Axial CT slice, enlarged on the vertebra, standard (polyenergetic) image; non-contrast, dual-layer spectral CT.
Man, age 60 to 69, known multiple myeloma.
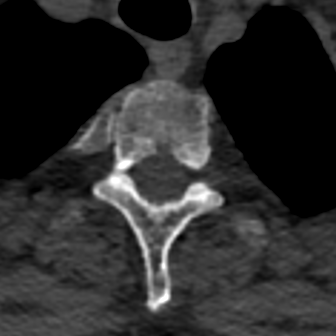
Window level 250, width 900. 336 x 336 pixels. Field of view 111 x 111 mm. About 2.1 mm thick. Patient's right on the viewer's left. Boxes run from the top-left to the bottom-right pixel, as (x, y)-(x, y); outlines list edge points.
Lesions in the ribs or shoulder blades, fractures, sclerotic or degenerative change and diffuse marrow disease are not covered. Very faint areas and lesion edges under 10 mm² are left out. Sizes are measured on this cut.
Thoracic spine.
Recorded lesions:
No lytic lesion was outlined on this cut.